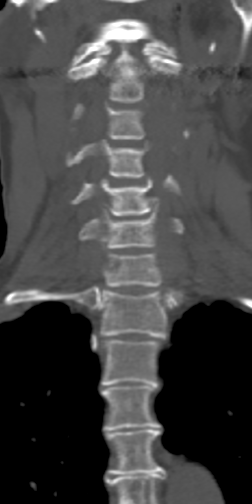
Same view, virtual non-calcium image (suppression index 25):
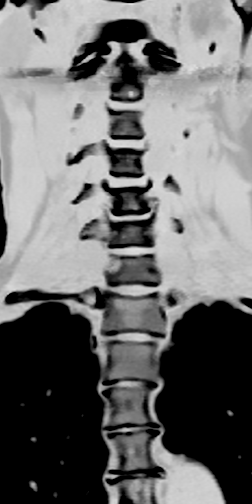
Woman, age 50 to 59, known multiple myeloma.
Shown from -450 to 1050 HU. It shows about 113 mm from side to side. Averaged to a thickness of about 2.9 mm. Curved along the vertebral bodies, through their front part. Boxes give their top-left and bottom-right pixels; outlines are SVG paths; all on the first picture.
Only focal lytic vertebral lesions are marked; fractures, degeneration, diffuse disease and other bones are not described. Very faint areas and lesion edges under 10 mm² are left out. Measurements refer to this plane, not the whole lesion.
First image: spine CT, coronal reformat, conventional reconstruction; non-contrast, dual-layer spectral CT.
Levels shown: C1 to T5.
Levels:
C1: x1=72 y1=19 x2=175 y2=63; C2: x1=68 y1=51 x2=180 y2=101; C3: x1=75 y1=105 x2=143 y2=140; C4: x1=66 y1=142 x2=143 y2=177; C5: x1=73 y1=177 x2=179 y2=215; C6: x1=79 y1=213 x2=183 y2=248; C7: x1=105 y1=254 x2=160 y2=286; T1: x1=101 y1=291 x2=167 y2=337; T2: x1=103 y1=340 x2=157 y2=384; T3: x1=103 y1=386 x2=158 y2=429; T4: x1=107 y1=430 x2=162 y2=473; T5: x1=108 y1=474 x2=162 y2=503
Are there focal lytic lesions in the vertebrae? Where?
Focal lytic lesion, 0.5 x 0.3 cm, at x1=113 y1=260 x2=120 y2=270. Focal lytic lesion, 0.9 x 0.5 cm, in 2 parts (size of the first), x1=129 y1=481 x2=139 y2=501 and x1=144 y1=481 x2=149 y2=498.
In all, two focal lytic lesions on this image. The largest measures 0.9 x 0.5 cm.